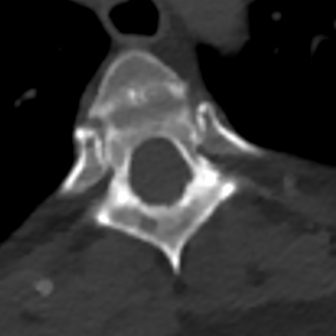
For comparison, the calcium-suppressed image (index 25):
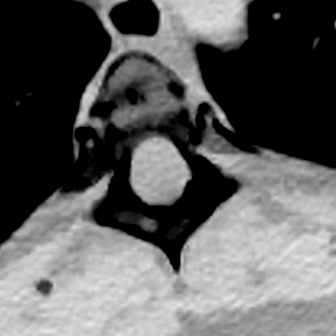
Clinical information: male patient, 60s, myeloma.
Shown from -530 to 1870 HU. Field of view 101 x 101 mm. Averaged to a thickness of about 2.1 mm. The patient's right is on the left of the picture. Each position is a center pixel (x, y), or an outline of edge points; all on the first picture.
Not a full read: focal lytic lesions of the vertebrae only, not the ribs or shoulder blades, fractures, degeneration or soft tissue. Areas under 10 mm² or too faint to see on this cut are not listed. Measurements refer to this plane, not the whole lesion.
Top picture: axial CT slice, enlarged on the vertebra, monoenergetic 40 keV image; low-dose, no contrast.
The slice lies in the thoracic spine.
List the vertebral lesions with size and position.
No lytic lesion is recorded on this cut.